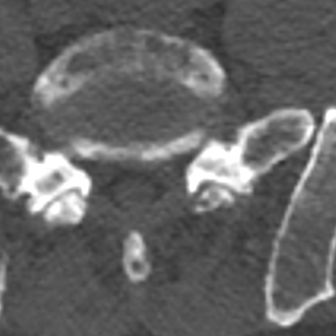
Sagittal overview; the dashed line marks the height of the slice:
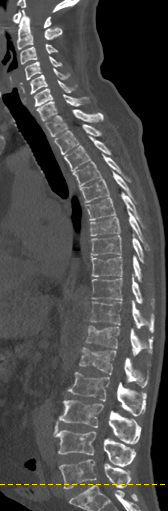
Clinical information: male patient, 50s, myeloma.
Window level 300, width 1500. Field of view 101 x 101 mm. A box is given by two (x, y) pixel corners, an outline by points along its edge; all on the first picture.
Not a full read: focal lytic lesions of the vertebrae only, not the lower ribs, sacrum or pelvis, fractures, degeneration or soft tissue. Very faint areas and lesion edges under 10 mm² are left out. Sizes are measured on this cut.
First image: axial CT of the spine, zoomed in, conventional image; unenhanced low-dose dual-energy scan.
This is L5.
Findings:
| Label | Size on this cut | Position |
|---|---|---|
| focal osteolytic lesion | 0.8 x 0.5 cm | seen as 2 separate areas, of which the first was measured, (69, 56)-(94, 71) and (101, 46)-(113, 61) |
| focal osteolytic lesion | 0.7 x 0.4 cm | (146, 37)-(166, 52) |
| focal osteolytic lesion | 0.6 x 0.2 cm | (174, 49)-(189, 64) |